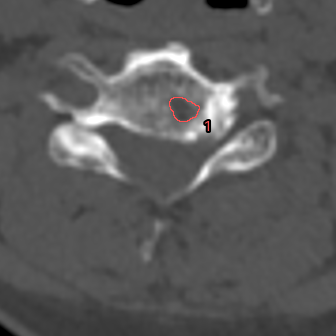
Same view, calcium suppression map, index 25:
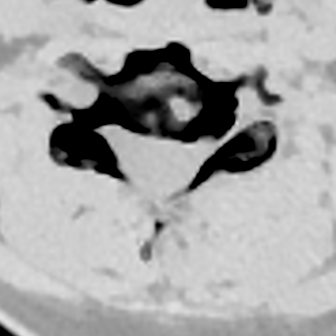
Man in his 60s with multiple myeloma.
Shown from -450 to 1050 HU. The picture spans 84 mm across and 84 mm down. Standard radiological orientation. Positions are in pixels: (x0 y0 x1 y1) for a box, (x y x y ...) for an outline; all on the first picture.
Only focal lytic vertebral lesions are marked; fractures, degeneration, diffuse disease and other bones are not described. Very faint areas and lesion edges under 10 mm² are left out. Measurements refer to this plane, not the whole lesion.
Top picture: axial CT of the spine, zoomed in, conventional reconstruction; low-dose technique without contrast.
Region: cervical spine.
The vertebra's cross-section is at (42 45 281 256).
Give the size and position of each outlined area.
1. 7 by 5 mm osteolytic lesion, at (170 98 198 120).